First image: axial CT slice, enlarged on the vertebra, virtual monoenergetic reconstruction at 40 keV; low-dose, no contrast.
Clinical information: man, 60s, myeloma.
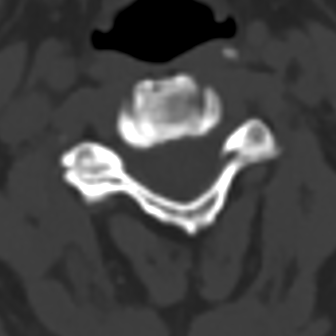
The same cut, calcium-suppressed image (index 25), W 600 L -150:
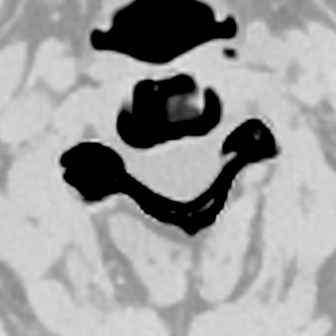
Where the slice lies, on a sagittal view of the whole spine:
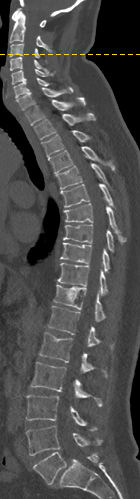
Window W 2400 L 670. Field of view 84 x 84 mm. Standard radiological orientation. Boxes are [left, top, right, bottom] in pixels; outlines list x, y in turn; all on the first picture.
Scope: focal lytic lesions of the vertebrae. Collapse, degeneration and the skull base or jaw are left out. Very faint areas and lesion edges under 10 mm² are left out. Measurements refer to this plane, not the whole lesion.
The slice cuts parts of C3 and C4.
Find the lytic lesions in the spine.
No lytic lesion is recorded on this cut.